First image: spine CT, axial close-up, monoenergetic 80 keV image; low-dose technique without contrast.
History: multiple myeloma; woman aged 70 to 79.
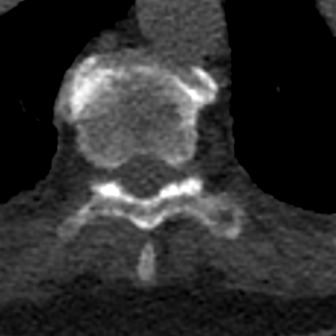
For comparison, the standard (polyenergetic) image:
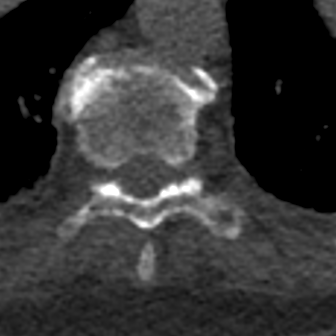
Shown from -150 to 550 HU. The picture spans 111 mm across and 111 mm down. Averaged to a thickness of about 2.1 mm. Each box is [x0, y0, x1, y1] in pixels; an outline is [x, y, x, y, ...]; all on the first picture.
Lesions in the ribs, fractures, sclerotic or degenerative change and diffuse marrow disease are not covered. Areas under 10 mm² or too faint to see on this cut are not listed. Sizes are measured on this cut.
The slice lies in the thoracic spine.
Vertebra: [58, 61, 237, 235].
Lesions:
No focal lytic lesion is marked on this image.